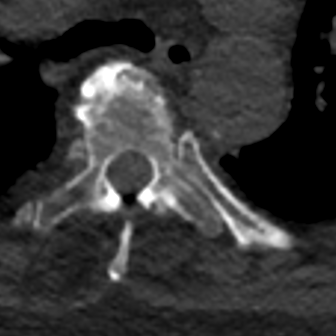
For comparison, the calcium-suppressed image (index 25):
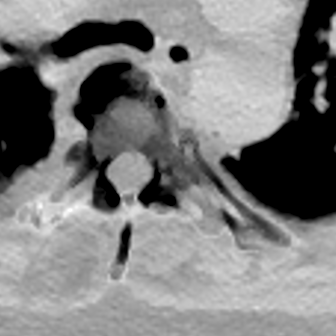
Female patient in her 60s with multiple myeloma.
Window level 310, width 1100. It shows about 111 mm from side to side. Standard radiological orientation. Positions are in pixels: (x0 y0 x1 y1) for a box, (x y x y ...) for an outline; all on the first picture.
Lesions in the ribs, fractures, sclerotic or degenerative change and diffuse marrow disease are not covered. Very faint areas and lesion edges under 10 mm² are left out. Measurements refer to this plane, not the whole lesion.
Top picture: axial CT slice, enlarged on the vertebra, conventional image; unenhanced low-dose dual-energy scan.
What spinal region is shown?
Thoracic spine.
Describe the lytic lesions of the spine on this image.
No lytic lesion was outlined on this cut.